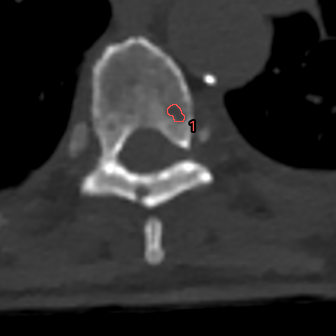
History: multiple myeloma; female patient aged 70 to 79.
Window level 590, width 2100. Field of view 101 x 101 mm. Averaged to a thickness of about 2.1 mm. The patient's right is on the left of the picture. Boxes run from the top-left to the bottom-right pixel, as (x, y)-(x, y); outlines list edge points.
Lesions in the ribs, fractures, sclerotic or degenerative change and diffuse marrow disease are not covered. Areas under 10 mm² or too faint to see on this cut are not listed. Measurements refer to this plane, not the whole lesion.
Axial CT of the spine, zoomed in, 40 keV virtual monoenergetic image; low-dose, no contrast.
Thoracic spine.
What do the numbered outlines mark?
1. Focal osteolytic lesion, 5 x 3 mm, at (168, 105)-(183, 120).